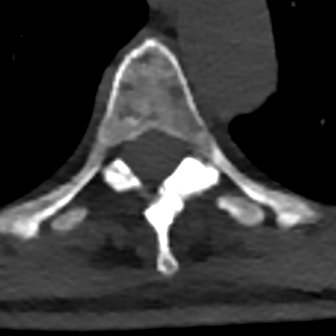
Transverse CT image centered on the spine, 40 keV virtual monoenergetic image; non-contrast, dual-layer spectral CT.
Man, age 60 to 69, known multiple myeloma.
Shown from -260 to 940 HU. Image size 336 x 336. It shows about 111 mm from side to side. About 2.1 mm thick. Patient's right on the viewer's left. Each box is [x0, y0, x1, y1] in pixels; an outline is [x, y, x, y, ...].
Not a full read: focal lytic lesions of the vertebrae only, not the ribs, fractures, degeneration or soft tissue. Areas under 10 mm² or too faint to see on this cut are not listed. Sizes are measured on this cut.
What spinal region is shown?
Thoracic spine.
Vertebra: [101, 40, 215, 273].
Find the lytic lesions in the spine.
- 7 mm lytic lesion, at [119, 105, 138, 119].
- 5 mm lytic lesion, at [137, 52, 150, 63].
- 6 mm lytic lesion, at [169, 85, 183, 98].
- 6 mm lytic lesion, at [188, 117, 200, 133].